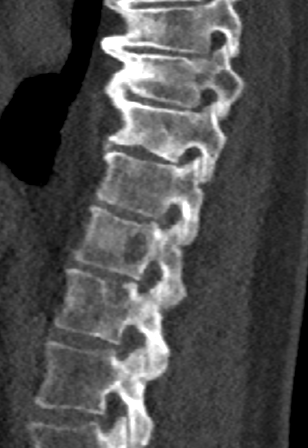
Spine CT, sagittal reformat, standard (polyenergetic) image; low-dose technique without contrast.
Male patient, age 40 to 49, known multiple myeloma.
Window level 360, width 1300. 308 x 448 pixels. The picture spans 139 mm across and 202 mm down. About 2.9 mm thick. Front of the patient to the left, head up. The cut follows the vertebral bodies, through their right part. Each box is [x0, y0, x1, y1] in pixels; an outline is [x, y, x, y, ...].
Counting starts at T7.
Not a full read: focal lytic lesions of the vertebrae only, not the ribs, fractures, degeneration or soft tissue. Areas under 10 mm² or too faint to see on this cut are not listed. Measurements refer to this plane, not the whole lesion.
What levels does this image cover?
Levels shown: T7 to L3.
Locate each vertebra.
T7: [112, 0, 235, 3]; T8: [102, 0, 240, 56]; T9: [105, 45, 242, 116]; T10: [109, 91, 225, 181]; T11: [96, 151, 203, 244]; T12: [74, 206, 186, 306]; L1: [55, 269, 169, 378]; L2: [35, 341, 151, 447]; L3: [27, 417, 128, 447]
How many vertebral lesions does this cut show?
Two focal osteolytic lesions.
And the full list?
Focal osteolytic lesion, 1.4 x 0.8 cm, at [124, 233, 145, 262].
Focal osteolytic lesion, 0.4 x 0.3 cm, at [85, 297, 93, 304].